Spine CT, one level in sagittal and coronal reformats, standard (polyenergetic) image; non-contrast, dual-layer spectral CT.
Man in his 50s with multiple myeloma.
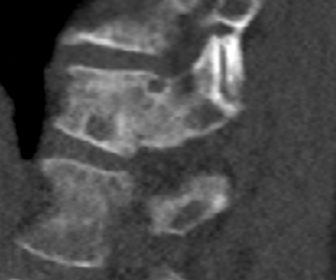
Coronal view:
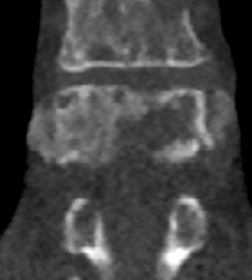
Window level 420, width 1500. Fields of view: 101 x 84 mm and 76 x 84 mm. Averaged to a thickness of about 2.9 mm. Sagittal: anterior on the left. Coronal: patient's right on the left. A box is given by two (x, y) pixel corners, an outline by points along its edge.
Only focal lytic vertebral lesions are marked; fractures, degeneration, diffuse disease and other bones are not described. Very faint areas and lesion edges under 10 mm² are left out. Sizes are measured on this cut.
Thoracic and lumbar spine.
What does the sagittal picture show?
8 x 6 mm lytic lesion, at (87, 116)-(111, 138).
5 x 3 mm lytic lesion, at (148, 81)-(163, 92).
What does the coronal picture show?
- 9 x 5 mm lytic lesion, at (89, 44)-(117, 60).
- Partly shown lytic lesion, at (103, 0)-(118, 18).
- 7 x 5 mm lytic lesion, at (148, 37)-(166, 58).
- Partly shown lytic lesion, at (151, 0)-(192, 24); mean about 30 HU.
- 5 x 3 mm lytic lesion, at (59, 95)-(72, 107).
- 18 x 12 mm lytic lesion, at (144, 96)-(193, 145); mean about 50 HU.
- 7 x 4 mm lytic lesion, at (76, 203)-(94, 224).
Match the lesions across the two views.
Sagittal (148, 81)-(163, 92) matches coronal (59, 95)-(72, 107); AP 5 mm, transverse 4 mm, craniocaudal 4 mm.